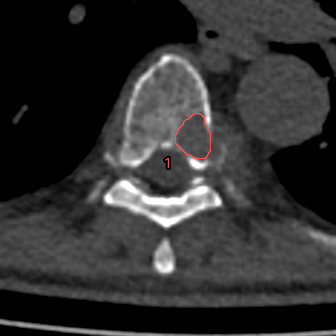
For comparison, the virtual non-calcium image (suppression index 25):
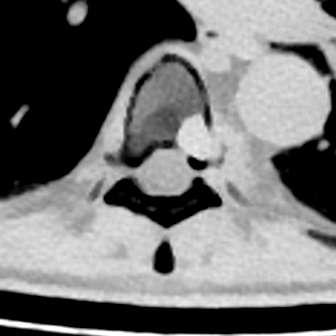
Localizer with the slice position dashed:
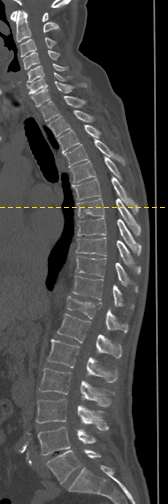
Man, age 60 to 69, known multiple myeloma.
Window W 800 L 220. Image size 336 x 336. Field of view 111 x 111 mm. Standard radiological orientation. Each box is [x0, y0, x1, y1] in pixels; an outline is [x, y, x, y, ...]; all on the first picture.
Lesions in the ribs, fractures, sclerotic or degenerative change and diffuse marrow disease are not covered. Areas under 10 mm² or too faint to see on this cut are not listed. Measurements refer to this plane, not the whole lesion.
Top picture: spine CT, axial close-up, conventional reconstruction; unenhanced low-dose dual-energy scan.
Levels in the slice: T6 and T7.
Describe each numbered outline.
1. 1.5 x 1.1 cm lytic lesion, outline [195, 114, 203, 118, 203, 123, 209, 133, 209, 150, 204, 157, 195, 157, 187, 153, 176, 142, 179, 129].